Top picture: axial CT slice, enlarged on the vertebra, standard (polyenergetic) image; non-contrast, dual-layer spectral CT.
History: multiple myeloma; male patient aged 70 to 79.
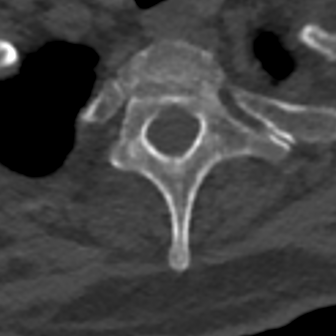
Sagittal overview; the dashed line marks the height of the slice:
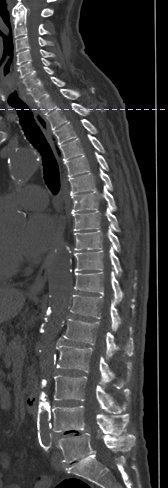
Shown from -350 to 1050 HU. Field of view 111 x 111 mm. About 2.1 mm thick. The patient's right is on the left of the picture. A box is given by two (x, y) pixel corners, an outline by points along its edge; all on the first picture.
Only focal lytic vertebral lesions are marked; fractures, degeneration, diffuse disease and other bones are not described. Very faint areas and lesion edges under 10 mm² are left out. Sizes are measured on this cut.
Levels in the slice: T1 and T2.
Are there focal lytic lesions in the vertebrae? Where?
No lytic lesion was outlined on this cut.